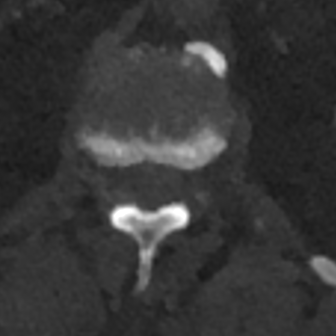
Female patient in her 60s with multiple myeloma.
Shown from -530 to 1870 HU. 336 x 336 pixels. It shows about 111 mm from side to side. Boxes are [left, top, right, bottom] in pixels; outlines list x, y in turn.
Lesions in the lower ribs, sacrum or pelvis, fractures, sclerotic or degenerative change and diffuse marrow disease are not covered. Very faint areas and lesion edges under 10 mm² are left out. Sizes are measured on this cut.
Transverse CT image centered on the spine, 40 keV virtual monoenergetic image; non-contrast, dual-layer spectral CT.
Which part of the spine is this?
Region: lumbar spine.
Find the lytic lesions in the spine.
No lytic lesion is recorded on this cut.